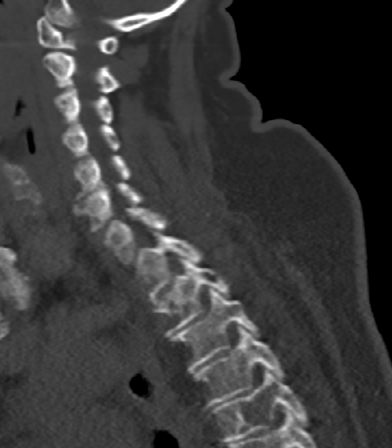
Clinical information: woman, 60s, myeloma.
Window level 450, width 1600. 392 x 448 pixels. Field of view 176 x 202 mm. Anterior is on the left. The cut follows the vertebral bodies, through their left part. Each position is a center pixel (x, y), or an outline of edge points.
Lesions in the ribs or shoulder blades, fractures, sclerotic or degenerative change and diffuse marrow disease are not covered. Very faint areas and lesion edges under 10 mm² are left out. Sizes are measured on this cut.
Sagittal reconstruction of a spine CT, conventional reconstruction; non-contrast, dual-layer spectral CT.
Vertebrae in view: C1 to T6.
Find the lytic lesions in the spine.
Focal lytic lesion, 7 by 4 mm, at center (150, 284). 13 by 7 mm focal lytic lesion, at center (175, 317); attenuation near 80 HU. 16 by 13 mm focal lytic lesion, at center (255, 409); attenuation near 60 HU.
Summary: three focal lytic lesions. The largest measures 16 by 13 mm.